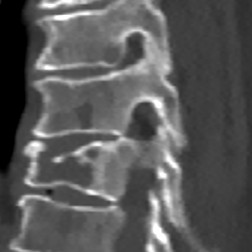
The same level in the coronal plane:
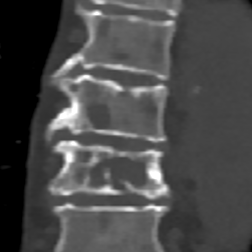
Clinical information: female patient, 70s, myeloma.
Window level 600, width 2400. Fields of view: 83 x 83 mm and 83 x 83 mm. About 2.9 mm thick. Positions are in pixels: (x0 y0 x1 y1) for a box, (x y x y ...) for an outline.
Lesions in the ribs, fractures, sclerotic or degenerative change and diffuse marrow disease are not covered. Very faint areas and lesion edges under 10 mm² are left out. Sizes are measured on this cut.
Two enlarged CT reformats of a vertebra, sagittal then coronal, virtual monoenergetic reconstruction at 40 keV; unenhanced low-dose dual-energy scan.
Thoracic spine.
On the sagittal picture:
6 x 4 mm focal osteolytic lesion, at (105 43 118 61).
9 x 6 mm focal osteolytic lesion, at (75 103 92 129).
20 x 10 mm focal osteolytic lesion, at (37 152 92 185).
8 x 4 mm focal osteolytic lesion, at (57 212 71 233).
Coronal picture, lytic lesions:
10 x 7 mm focal osteolytic lesion, at (87 102 109 129).
7 x 5 mm focal osteolytic lesion, at (140 97 157 113).
22 x 11 mm focal osteolytic lesion, in 2 parts (size of the first), (78 153 145 189) and (78 152 89 161).
6 x 3 mm focal osteolytic lesion, at (99 212 109 227).
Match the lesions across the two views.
The lesion at (75 103 92 129) (sagittal) is the one at (87 102 109 129) (coronal): 6 mm front to back, 7 mm side to side, 9 mm tall.
Sagittal (57 212 71 233) matches coronal (99 212 109 227); AP 5 mm, transverse 3 mm, craniocaudal 7 mm.